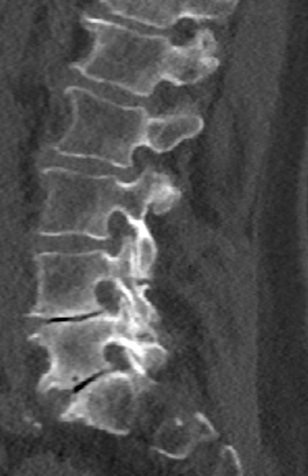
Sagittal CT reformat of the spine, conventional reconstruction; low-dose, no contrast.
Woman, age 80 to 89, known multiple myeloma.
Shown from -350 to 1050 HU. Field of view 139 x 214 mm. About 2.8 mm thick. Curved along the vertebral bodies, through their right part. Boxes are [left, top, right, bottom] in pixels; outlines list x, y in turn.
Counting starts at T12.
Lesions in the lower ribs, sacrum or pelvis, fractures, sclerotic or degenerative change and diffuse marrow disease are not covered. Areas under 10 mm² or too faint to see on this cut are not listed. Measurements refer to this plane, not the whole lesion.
Levels shown: T12 to L5.
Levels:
T12: [99, 0, 238, 27]
L1: [71, 15, 219, 95]
L2: [54, 86, 202, 212]
L3: [37, 167, 175, 277]
L4: [28, 236, 159, 330]
L5: [29, 297, 167, 394]
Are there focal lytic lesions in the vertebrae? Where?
No lytic lesion is recorded on this cut.